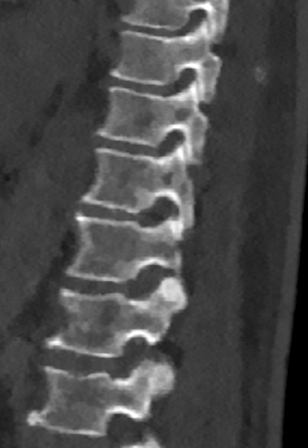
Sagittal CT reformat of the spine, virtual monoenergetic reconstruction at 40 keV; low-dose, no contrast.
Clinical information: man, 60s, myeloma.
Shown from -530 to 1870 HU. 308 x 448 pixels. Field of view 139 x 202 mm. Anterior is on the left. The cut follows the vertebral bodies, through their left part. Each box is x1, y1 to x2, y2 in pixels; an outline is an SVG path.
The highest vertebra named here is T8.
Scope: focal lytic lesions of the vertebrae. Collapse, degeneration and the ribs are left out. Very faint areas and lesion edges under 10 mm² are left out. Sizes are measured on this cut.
Levels shown: T8 to L2.
Recorded lesions:
| Label | Size on this cut | Position |
|---|---|---|
| osteolytic lesion | 10 mm | x1=134 y1=113 x2=153 y2=131 |
| osteolytic lesion | 11 mm | x1=87 y1=332 x2=110 y2=346 |
| osteolytic lesion | 12 mm | x1=100 y1=301 x2=118 y2=325 |